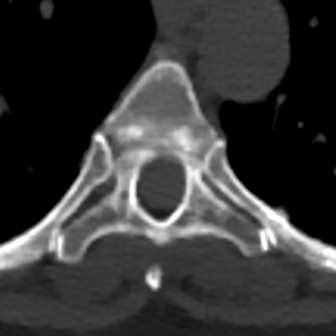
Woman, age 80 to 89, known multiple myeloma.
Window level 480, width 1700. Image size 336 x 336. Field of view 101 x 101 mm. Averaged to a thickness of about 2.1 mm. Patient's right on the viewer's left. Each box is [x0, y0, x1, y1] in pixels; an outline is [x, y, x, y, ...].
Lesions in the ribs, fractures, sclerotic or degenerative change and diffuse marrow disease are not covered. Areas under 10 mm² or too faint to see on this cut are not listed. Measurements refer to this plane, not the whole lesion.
Spine CT, axial close-up, 40 keV virtual monoenergetic image; low-dose technique without contrast.
The slice lies in the thoracic spine.
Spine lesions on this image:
No focal lytic lesion is marked on this image.